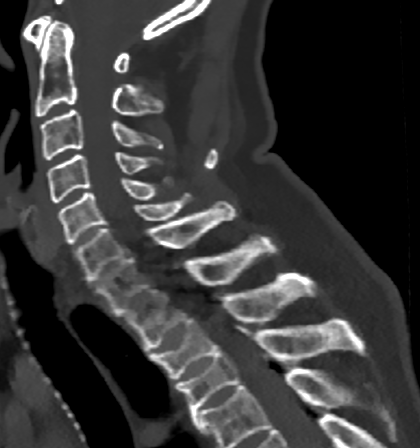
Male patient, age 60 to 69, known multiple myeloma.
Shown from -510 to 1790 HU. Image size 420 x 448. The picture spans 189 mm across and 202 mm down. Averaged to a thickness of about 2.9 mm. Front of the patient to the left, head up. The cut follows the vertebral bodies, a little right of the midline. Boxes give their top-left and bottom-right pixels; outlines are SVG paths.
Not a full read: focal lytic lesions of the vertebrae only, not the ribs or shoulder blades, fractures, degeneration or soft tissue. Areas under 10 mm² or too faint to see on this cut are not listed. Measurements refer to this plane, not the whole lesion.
Sagittal CT reformat of the spine, monoenergetic 40 keV image; unenhanced low-dose dual-energy scan.
Vertebrae in view: C1 to T5.
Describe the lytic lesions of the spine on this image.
19 x 11 mm osteolytic lesion, at x1=43 y1=59 x2=67 y2=96. 8 x 6 mm osteolytic lesion, at x1=64 y1=127 x2=78 y2=143. Osteolytic lesion, 6 x 4 mm, at x1=74 y1=174 x2=83 y2=183. Osteolytic lesion, 4 x 3 mm, at x1=105 y1=249 x2=112 y2=256. 8 x 5 mm osteolytic lesion, at x1=116 y1=277 x2=130 y2=290. 9 x 5 mm osteolytic lesion, at x1=194 y1=382 x2=208 y2=399. Osteolytic lesion, 11 x 4 mm, at x1=219 y1=358 x2=234 y2=379.
In all, seven osteolytic lesions on this image. The largest measures 19 x 11 mm.